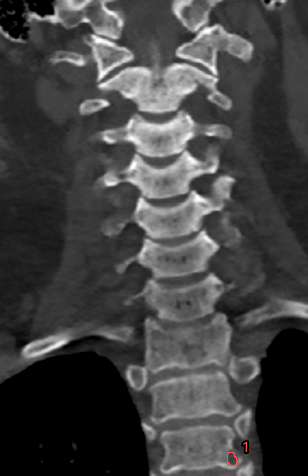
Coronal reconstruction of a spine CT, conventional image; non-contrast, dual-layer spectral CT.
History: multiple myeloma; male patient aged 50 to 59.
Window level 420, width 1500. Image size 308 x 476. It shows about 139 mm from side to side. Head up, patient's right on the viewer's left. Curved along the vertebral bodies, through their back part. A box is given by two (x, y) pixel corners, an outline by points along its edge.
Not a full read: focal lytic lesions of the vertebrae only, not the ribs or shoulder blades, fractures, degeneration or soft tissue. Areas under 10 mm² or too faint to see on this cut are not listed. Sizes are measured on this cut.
The image shows C1 to T3.
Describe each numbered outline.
1. 0.6 x 0.4 cm osteolytic lesion, at (228, 453)-(236, 464).